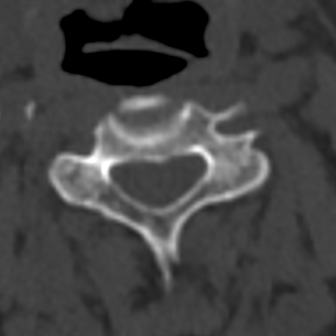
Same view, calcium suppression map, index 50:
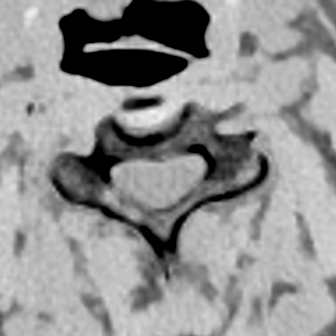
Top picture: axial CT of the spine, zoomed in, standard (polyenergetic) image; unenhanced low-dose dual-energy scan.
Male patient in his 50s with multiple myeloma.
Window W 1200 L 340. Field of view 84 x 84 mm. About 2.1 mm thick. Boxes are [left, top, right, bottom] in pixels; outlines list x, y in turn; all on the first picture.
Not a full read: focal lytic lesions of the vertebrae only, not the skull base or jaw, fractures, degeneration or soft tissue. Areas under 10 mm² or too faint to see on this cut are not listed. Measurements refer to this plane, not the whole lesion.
Region: cervical spine.
The slice passes through C4.
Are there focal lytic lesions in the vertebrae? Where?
No lytic lesion is recorded on this cut.